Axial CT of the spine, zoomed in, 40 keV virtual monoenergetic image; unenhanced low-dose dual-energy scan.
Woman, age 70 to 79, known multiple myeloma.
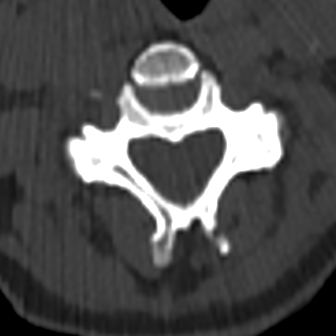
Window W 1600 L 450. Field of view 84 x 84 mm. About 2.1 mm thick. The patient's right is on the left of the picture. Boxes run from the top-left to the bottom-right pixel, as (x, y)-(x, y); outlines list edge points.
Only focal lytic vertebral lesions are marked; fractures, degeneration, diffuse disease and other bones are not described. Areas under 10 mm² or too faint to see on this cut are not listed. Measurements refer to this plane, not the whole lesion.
Region: cervical spine.
Spine lesions on this image:
No focal lytic lesion is marked on this image.